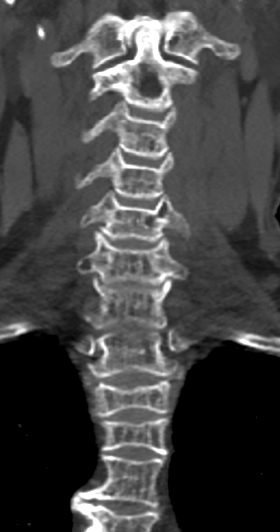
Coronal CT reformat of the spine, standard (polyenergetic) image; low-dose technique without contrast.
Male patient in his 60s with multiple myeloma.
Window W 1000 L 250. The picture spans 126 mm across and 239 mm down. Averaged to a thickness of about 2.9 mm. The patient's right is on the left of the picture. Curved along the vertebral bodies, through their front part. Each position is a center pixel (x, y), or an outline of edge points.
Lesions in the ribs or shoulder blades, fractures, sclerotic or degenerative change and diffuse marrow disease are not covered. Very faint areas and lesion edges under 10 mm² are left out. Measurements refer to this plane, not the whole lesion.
Levels shown: C1 to T5.
Recorded lesions:
| Finding | Size | Location |
|---|---|---|
| lytic lesion | 1.6 x 1.1 cm | center (149, 80) |
| lytic lesion | 1.3 x 0.6 cm | center (155, 215) |
| lytic lesion | 0.7 x 0.4 cm | center (147, 265) |
| lytic lesion | 0.6 x 0.4 cm | center (112, 309) |
| lytic lesion | 0.8 x 0.4 cm | center (116, 341) |
| lytic lesion | 1.1 x 0.5 cm | center (147, 350) |
| lytic lesion | 0.6 x 0.3 cm | center (109, 398) |
| lytic lesion | 0.6 x 0.4 cm | center (154, 396) |
| lytic lesion | 0.9 x 0.7 cm | in 2 parts (size of the first), center (124, 434) and center (154, 437) |
| lytic lesion | 0.6 x 0.4 cm | center (136, 486) |
| lytic lesion | partly shown | center (123, 526) |